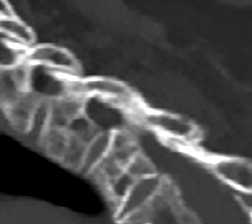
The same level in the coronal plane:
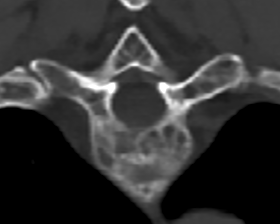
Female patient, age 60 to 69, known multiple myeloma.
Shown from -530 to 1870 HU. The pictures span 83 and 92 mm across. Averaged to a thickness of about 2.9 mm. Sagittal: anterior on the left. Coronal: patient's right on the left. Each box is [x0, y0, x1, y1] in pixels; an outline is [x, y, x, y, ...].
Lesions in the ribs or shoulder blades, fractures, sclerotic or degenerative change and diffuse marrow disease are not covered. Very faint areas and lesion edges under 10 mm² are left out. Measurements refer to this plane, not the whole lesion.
Spine CT, one level in sagittal and coronal reformats, 40 keV virtual monoenergetic image; unenhanced low-dose dual-energy scan.
The pictures show the cervical and thoracic spine.
Centered on T2. Also in view: C7, T1, T3 and T4.
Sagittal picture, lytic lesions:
Focal lytic lesion, 6 x 4 mm, at [70, 119, 87, 131].
Focal lytic lesion, 7 x 4 mm, seen as 2 separate areas, of which the first was measured, [115, 176, 131, 194] and [106, 158, 113, 173].
Focal lytic lesion, partly visible, at [154, 207, 177, 223].
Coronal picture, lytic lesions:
Focal lytic lesion, 7 x 3 mm, seen as 2 separate areas, of which the first was measured, [98, 148, 111, 165] and [115, 141, 129, 152].
Focal lytic lesion, 4 x 3 mm, at [163, 125, 173, 138].
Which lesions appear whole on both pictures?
The lesion at [70, 119, 87, 131] (sagittal) is the one at [163, 125, 173, 138] (coronal).